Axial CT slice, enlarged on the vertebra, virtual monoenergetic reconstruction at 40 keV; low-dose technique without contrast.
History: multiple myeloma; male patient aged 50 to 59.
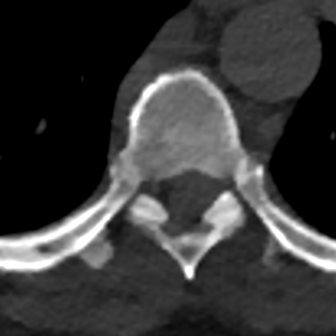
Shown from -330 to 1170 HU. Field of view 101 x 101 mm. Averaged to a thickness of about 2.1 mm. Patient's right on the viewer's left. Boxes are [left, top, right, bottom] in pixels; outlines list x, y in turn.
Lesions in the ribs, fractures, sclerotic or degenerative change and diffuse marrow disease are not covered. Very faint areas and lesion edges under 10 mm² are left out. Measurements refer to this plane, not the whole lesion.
Region: thoracic spine.
Vertebra: [120, 70, 246, 277].
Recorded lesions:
No lytic lesion is recorded on this cut.